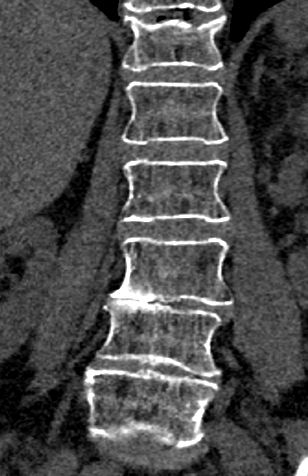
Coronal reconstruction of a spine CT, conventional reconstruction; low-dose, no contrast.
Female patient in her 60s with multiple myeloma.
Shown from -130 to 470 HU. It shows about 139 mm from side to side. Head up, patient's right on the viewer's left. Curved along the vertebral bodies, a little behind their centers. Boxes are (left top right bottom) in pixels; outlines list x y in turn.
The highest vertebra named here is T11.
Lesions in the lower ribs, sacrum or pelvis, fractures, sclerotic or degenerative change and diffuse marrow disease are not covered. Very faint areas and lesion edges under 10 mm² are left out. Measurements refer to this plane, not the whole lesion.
Vertebrae in view: T11 to L5.
Recorded lesions:
6 by 5 mm focal lytic lesion, in 2 parts (size of the first), (139 197 150 209) and (136 184 149 189).
5 by 4 mm focal lytic lesion, at (133 243 141 252).
6 by 4 mm focal lytic lesion, at (132 317 141 330).
10 by 6 mm focal lytic lesion, at (115 377 131 396); about -50 HU inside.